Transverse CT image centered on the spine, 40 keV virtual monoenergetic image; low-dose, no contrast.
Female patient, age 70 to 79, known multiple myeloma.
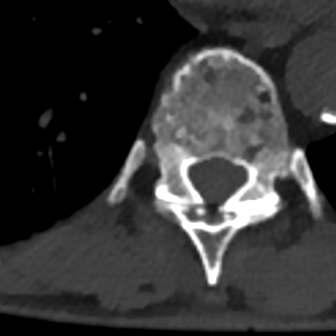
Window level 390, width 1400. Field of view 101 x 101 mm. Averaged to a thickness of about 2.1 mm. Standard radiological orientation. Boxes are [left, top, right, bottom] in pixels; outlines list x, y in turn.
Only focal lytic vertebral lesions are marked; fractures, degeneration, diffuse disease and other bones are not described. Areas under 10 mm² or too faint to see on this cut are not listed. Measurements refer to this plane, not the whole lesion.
The slice lies in the thoracic spine.
Spine lesions on this image:
Lytic lesion, 8 x 5 mm, at [200, 61, 218, 82]. 6 x 4 mm lytic lesion, at [238, 108, 254, 123]. 6 x 4 mm lytic lesion, at [244, 145, 259, 159]. Lytic lesion, 4 x 3 mm, at [258, 91, 270, 101].
In all, four lytic lesions on this image.